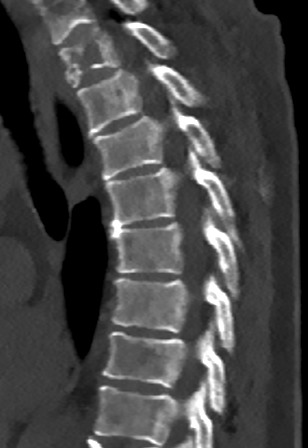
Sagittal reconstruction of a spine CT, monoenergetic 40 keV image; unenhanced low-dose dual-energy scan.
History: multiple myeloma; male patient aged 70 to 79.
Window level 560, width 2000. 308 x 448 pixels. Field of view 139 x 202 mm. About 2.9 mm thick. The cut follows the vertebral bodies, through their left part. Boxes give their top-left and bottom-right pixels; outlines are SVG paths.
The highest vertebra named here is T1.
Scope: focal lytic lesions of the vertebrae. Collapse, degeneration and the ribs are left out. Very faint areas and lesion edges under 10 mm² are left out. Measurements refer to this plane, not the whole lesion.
The image shows T1 to T10.
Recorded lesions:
Focal lytic lesion, 0.8 x 0.6 cm, at x1=48 y1=1 x2=66 y2=14.
Focal lytic lesion, 1.4 x 1.0 cm, outline M91 42L96 44L101 61L98 63H91L87 68H81L80 61L72 56L71 53H81L86 45Z.